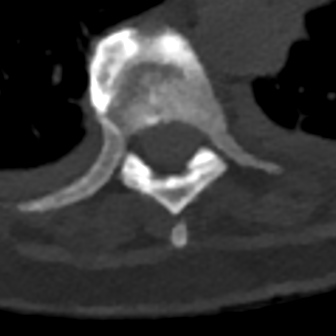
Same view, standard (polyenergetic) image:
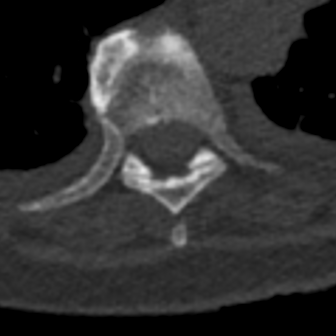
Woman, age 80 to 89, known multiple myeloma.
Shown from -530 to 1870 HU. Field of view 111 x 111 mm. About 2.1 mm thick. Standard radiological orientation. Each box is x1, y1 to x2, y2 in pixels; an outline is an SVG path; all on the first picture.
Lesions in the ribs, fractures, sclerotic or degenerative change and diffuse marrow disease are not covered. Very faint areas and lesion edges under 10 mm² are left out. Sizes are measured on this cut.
First image: transverse CT image centered on the spine, 40 keV virtual monoenergetic image; non-contrast, dual-layer spectral CT.
Thoracic spine.
Spine lesions on this image:
No lytic lesion was outlined on this cut.